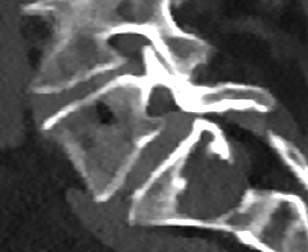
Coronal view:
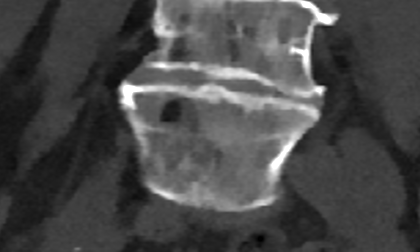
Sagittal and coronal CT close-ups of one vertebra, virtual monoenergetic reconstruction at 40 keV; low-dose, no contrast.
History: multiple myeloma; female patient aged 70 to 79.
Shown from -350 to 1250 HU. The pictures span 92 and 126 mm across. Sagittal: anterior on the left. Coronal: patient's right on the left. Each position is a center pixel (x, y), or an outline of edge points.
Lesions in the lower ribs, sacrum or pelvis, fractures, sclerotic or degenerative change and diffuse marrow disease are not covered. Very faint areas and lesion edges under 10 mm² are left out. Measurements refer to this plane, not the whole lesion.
Region: lumbar spine.
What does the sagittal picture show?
| Label | Size on this cut | Position |
|---|---|---|
| focal lytic lesion | 7 mm | outline (99, 102) (114, 114) (109, 124) (100, 122) (96, 117) (95, 105) |
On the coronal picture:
| Label | Size on this cut | Position |
|---|---|---|
| focal lytic lesion | 7 mm | center (179, 49) |
| focal lytic lesion | 8 mm | outline (171, 100) (180, 102) (181, 112) (173, 121) (162, 121) (160, 114) (165, 108) (165, 103) |
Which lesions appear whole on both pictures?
The lesion at center (104, 113) (sagittal) is the one at center (171, 110) (coronal): 6 mm front to back, 7 mm side to side, 7 mm tall.